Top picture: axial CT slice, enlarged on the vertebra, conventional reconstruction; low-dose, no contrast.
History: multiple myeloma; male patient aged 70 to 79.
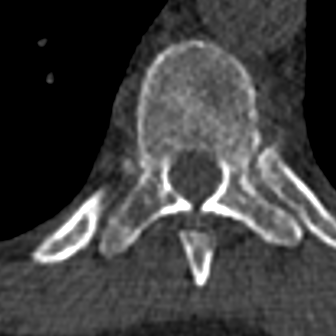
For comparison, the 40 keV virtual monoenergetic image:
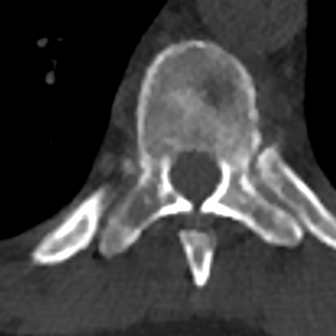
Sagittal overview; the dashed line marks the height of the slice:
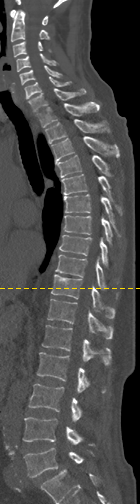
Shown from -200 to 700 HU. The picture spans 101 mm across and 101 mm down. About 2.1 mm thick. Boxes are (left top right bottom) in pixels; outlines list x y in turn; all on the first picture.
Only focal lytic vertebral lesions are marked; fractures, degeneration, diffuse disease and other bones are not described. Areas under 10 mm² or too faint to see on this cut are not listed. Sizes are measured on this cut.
The slice cuts parts of T9 and T10.
T10 lies at (99 41 303 255).
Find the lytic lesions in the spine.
No lytic lesion is recorded on this cut.